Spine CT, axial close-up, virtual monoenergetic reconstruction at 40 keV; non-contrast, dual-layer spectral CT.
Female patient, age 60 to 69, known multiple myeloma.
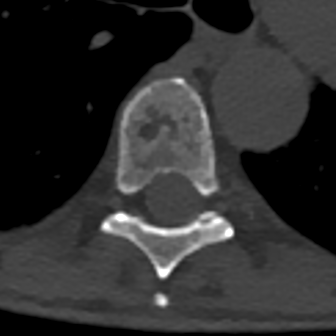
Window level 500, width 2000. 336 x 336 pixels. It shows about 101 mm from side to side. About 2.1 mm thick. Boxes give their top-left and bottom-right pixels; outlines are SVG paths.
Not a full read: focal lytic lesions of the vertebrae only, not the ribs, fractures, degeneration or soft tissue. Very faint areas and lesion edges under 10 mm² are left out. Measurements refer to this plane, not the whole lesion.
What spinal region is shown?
Region: thoracic spine.
The slice passes through T6.
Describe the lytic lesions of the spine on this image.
12 mm focal lytic lesion, outline M149 107L158 110L160 116L168 115L175 122V129L171 130L168 125H161L153 138L145 139L139 136L138 129L151 121L147 112Z.